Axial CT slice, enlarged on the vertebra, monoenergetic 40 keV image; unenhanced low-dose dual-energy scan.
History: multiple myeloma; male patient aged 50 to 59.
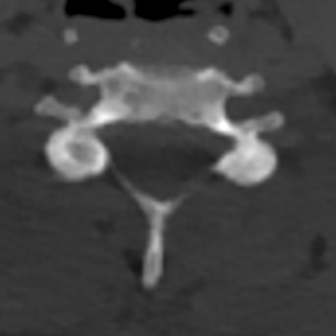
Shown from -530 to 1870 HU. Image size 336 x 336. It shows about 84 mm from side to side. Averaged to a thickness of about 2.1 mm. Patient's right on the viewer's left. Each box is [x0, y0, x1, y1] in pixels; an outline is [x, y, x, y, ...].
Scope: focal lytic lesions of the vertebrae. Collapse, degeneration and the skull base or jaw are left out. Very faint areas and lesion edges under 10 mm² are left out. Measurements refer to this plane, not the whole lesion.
Region: cervical spine.
Vertebra: [38, 62, 283, 185].
Spine lesions on this image:
No lytic lesion is recorded on this cut.